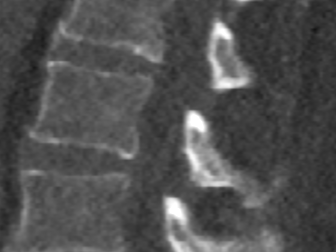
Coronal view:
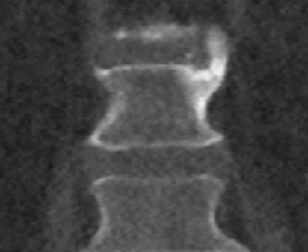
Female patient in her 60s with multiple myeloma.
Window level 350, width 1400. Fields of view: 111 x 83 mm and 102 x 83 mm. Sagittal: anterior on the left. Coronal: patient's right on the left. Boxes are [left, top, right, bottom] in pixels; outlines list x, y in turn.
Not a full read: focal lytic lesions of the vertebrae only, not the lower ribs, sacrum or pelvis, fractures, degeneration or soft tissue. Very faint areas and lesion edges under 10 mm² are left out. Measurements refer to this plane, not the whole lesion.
Spine CT, one level in sagittal and coronal reformats, conventional reconstruction; low-dose technique without contrast.
Lumbar spine.
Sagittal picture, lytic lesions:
Osteolytic lesion, partly visible, at [112, 0, 136, 7].
Osteolytic lesion, 9 x 7 mm, outline [58, 72, 74, 72, 78, 76, 70, 92, 58, 92, 54, 89].
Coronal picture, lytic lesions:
- Osteolytic lesion, 15 x 9 mm, outline [166, 70, 172, 71, 174, 86, 180, 88, 168, 96, 153, 94, 141, 88, 136, 81, 140, 74, 163, 75].
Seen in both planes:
Sagittal [53, 72, 78, 92] matches coronal [136, 70, 180, 96]; AP 8 mm, transverse 15 mm, craniocaudal 9 mm.